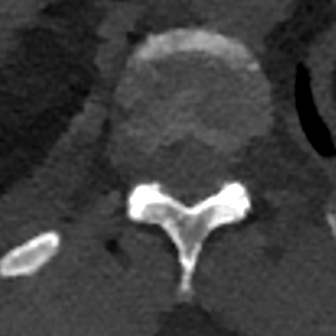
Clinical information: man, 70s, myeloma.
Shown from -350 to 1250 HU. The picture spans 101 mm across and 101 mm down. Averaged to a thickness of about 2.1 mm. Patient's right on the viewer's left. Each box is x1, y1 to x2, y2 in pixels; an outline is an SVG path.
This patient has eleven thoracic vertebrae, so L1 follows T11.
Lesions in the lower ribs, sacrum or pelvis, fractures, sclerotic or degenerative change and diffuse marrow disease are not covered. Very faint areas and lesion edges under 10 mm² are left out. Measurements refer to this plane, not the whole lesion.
Transverse CT image centered on the spine, virtual monoenergetic reconstruction at 40 keV; low-dose technique without contrast.
Thoracic and lumbar spine.
Findings:
No focal lytic lesion is marked on this image.